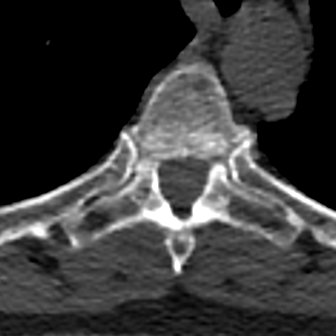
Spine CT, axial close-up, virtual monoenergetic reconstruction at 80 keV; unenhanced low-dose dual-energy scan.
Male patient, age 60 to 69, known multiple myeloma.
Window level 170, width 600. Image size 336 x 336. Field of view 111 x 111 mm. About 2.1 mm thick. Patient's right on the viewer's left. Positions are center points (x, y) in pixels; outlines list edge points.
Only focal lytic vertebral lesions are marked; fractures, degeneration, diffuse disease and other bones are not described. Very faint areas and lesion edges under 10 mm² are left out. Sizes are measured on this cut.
Thoracic spine.
The slice cuts parts of T5 and T6.
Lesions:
6 mm focal lytic lesion, at center (200, 84).
In all, one focal lytic lesion on this image.